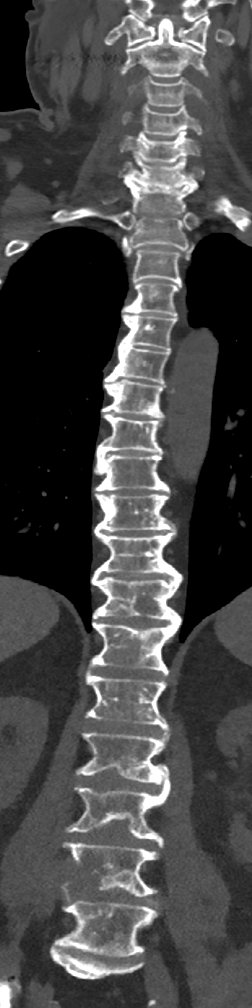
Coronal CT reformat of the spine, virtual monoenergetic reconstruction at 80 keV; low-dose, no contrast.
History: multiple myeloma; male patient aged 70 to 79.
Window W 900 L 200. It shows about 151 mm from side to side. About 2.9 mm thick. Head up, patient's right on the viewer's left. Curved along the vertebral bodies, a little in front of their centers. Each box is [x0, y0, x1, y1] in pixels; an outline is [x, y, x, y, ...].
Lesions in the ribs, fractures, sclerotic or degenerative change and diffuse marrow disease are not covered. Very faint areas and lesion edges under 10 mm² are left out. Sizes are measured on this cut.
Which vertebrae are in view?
Levels shown: C1 to L5.
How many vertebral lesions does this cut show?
Nine focal osteolytic lesions.
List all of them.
- 15 x 8 mm focal osteolytic lesion, at [153, 48, 178, 61].
- 11 x 7 mm focal osteolytic lesion, at [150, 146, 166, 157].
- 10 x 2 mm focal osteolytic lesion, at [148, 194, 163, 197].
- 6 x 5 mm focal osteolytic lesion, at [168, 221, 176, 229].
- 8 x 5 mm focal osteolytic lesion, at [145, 389, 153, 401].
- 7 x 4 mm focal osteolytic lesion, in 2 parts (size of the first), [119, 515, 128, 523] and [122, 500, 128, 506].
- 16 x 12 mm focal osteolytic lesion, at [135, 595, 158, 614].
- 12 x 10 mm focal osteolytic lesion, at [91, 800, 108, 818].
- 24 x 16 mm focal osteolytic lesion, in 2 parts (size of the first), outline [85, 848, 90, 849, 96, 857, 101, 855, 103, 858, 101, 867, 106, 870, 106, 874, 101, 877, 100, 884, 98, 886, 87, 885, 80, 874, 79, 868, 82, 864, 81, 856] and [117, 851, 135, 870].